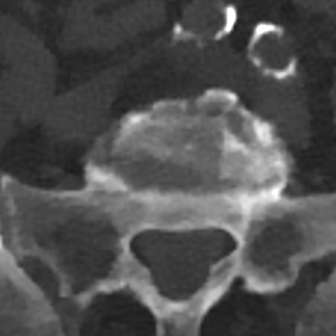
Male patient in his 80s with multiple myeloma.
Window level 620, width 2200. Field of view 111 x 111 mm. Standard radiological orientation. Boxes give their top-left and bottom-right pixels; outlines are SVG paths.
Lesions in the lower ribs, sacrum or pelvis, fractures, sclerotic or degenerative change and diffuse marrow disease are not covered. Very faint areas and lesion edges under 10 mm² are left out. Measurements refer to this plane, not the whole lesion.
Spine CT, axial close-up, monoenergetic 40 keV image; unenhanced low-dose dual-energy scan.
Region: lumbar spine.
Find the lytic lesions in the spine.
No lytic lesion was outlined on this cut.